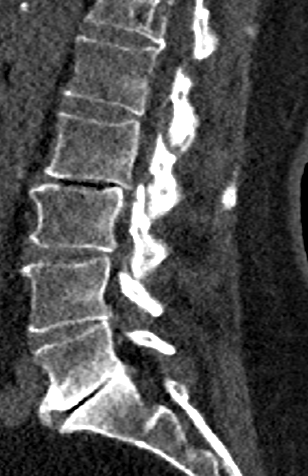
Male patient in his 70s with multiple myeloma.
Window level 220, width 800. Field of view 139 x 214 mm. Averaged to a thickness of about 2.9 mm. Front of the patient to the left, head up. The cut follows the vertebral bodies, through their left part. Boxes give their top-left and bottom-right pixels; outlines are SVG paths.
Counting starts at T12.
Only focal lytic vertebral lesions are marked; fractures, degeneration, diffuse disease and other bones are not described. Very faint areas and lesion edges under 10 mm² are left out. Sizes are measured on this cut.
Spine CT, sagittal reformat, standard (polyenergetic) image; non-contrast, dual-layer spectral CT.
Levels shown: T12 to L5.
Recorded lesions:
| Finding | Size | Location |
|---|---|---|
| osteolytic lesion | 7 x 4 mm | seen as 2 separate areas, of which the first was measured, x1=136 y1=7 x2=145 y2=20 and x1=151 y1=19 x2=158 y2=29 |